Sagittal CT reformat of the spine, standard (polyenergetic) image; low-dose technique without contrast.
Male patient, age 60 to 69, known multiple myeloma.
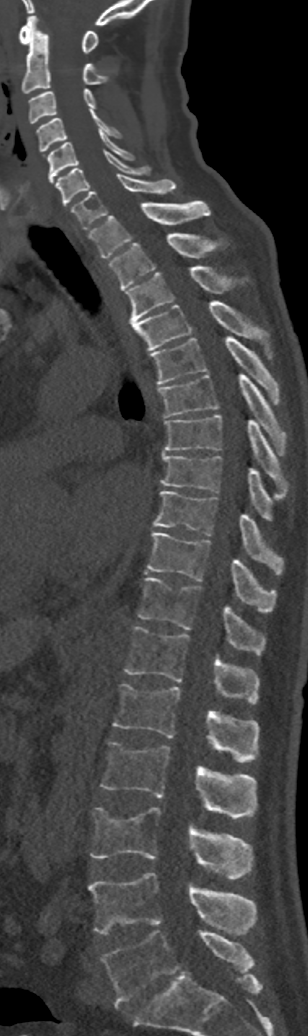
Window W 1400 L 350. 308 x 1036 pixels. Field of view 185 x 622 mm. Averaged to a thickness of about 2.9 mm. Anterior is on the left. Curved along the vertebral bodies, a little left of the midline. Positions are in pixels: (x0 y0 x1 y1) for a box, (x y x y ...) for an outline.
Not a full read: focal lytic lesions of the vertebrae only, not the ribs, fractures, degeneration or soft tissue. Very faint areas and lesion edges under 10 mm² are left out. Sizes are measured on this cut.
Levels shown: C1 to L5.
Spine lesions on this image:
Osteolytic lesion, 5 mm, at (55 151 62 157). 6 mm osteolytic lesion, at (82 219 89 227). Osteolytic lesion, 10 mm, at (84 196 99 209). Osteolytic lesion, 7 mm, at (144 297 153 307). Osteolytic lesion, 17 mm, at (169 310 187 332). 9 mm osteolytic lesion, at (170 350 183 360). Osteolytic lesion, 7 mm, at (183 361 193 371). 8 mm osteolytic lesion, at (185 399 194 408). 11 mm osteolytic lesion, at (197 379 213 394). 6 mm osteolytic lesion, at (184 472 191 481). Osteolytic lesion, 7 mm, at (172 499 182 504). Osteolytic lesion, 5 mm, at (187 545 193 551). 11 mm osteolytic lesion, at (162 591 176 607). Osteolytic lesion, 12 mm, at (151 643 167 659). 23 mm osteolytic lesion, at (140 814 158 852). 23 mm osteolytic lesion, outline (142 887 144 887 146 890 149 890 151 887 153 888 150 892 156 895 157 902 155 904 159 906 159 910 157 912 161 915 160 916 128 917 126 915 125 912 128 912 133 906 138 908 139 906 144 904 145 901 140 896 142 894). 37 mm osteolytic lesion, outline (156 936 159 936 162 940 162 943 159 945 165 951 162 953 167 954 174 960 174 965 170 967 157 965 157 963 162 962 163 957 156 956 154 953 149 954 144 951 132 951 128 956 131 958 126 960 127 963 125 965 119 965 119 963 114 959 118 956 120 951 124 949 143 947 147 943 151 943).
Total: 17 osteolytic lesions. The largest measures 37 mm.